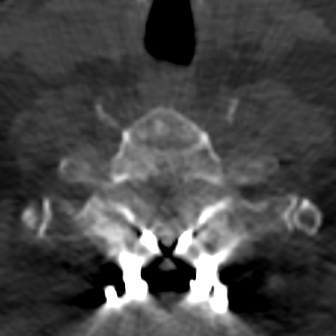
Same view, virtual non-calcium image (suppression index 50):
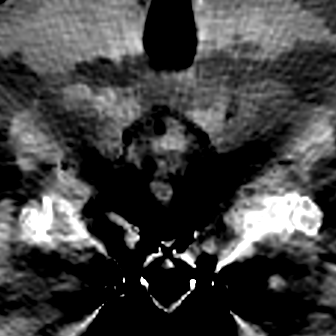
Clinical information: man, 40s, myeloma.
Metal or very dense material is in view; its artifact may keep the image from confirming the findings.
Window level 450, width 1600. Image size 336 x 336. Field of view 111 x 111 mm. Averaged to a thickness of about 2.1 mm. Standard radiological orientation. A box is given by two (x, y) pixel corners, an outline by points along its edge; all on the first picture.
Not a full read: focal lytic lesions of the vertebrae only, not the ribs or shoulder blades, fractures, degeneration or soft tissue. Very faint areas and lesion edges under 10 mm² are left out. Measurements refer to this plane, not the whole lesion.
Top picture: axial CT slice, enlarged on the vertebra, conventional reconstruction; low-dose technique without contrast.
The slice lies in the cervical and thoracic spine.
Levels in the slice: C6, C7 and T1.
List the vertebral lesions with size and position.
No lytic lesion was outlined on this cut.